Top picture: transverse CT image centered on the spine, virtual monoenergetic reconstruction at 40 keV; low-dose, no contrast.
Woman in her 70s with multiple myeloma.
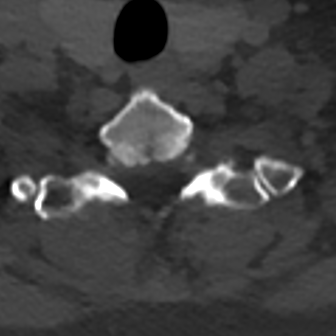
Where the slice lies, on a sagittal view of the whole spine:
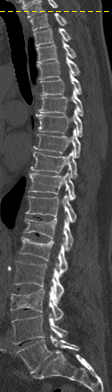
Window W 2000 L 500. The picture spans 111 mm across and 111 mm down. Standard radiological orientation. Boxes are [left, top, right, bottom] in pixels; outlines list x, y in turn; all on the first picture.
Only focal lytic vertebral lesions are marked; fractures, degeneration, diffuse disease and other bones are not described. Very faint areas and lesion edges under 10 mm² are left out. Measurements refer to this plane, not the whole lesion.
The slice cuts parts of C7 and T1.
Findings:
No focal lytic lesion is marked on this image.